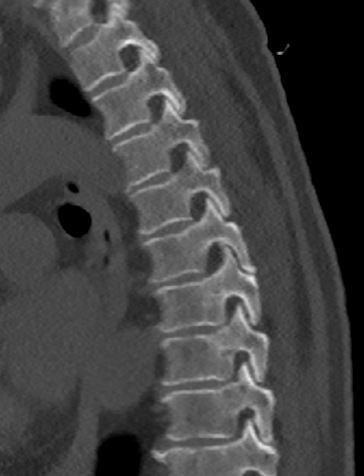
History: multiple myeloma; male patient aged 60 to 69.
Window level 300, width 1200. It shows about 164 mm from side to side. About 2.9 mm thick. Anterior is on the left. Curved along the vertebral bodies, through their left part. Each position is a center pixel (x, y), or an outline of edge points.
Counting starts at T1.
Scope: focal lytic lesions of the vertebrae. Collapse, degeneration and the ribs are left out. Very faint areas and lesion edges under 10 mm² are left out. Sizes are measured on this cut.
Sagittal reconstruction of a spine CT, virtual monoenergetic reconstruction at 80 keV; low-dose technique without contrast.
The image shows T1 to T10.
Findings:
Lytic lesion, 12 x 6 mm, at center (165, 252). 6 x 4 mm lytic lesion, at center (186, 351).
Total: two lytic lesions. The largest measures 12 x 6 mm.